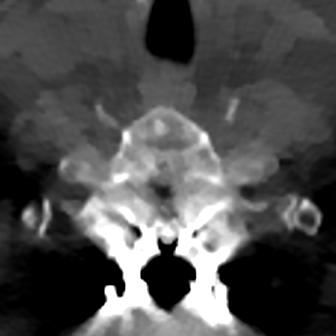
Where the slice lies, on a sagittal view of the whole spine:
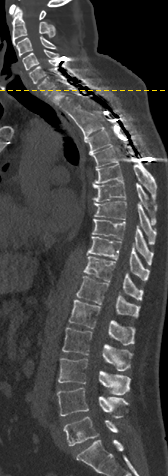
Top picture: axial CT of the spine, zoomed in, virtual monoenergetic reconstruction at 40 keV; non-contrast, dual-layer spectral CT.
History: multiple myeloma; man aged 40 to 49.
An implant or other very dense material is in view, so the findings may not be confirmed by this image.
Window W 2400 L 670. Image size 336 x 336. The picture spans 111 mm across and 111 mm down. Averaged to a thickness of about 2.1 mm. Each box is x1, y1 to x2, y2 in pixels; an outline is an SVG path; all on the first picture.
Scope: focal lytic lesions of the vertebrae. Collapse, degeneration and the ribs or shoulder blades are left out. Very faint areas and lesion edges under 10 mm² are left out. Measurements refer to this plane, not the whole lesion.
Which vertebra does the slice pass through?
The slice cuts parts of C6, C7 and T1.
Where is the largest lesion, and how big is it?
No focal lytic lesion is marked on this image.